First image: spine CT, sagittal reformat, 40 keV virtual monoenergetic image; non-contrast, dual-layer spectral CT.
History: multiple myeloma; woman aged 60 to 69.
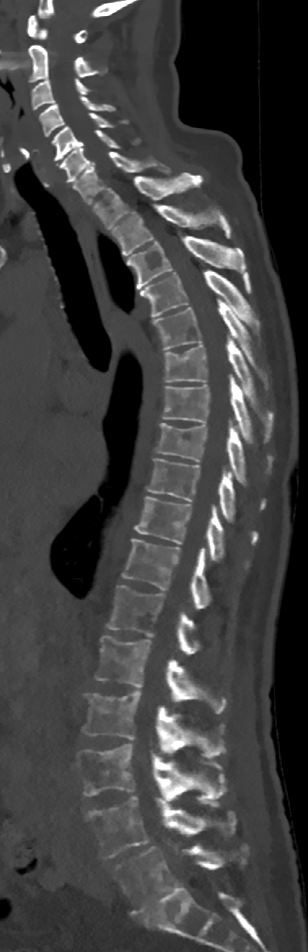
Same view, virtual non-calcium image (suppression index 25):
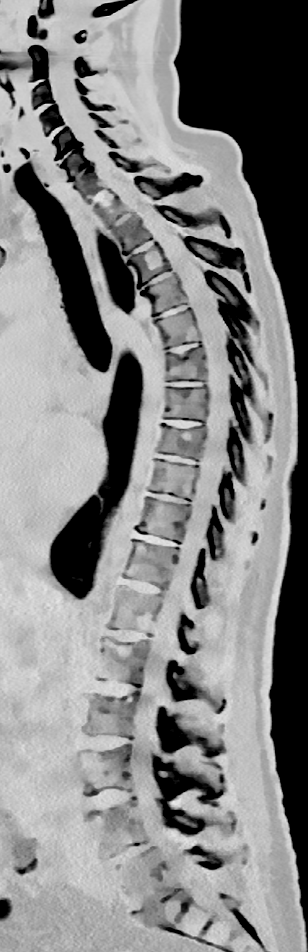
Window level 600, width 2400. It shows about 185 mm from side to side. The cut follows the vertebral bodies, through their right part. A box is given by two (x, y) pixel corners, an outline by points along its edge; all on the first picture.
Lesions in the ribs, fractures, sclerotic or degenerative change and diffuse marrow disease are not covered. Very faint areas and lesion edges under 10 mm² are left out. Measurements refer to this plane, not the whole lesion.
Vertebrae in view: C1 to L5.
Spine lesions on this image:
- Focal lytic lesion, 12 by 9 mm, at (145, 251)-(160, 269).
- Focal lytic lesion, 8 by 6 mm, at (187, 327)-(196, 339).
- Focal lytic lesion, 5 by 3 mm, at (173, 405)-(180, 411).
- Focal lytic lesion, 5 by 4 mm, at (183, 432)-(190, 440).
- Focal lytic lesion, 7 by 5 mm, at (183, 483)-(190, 494).
- Focal lytic lesion, 11 by 9 mm, at (137, 613)-(151, 629).
- Focal lytic lesion, 8 by 5 mm, at (187, 631)-(194, 643).
- Focal lytic lesion, 9 by 6 mm, seen as 2 separate areas, of which the first was measured, (117, 646)-(130, 656) and (104, 640)-(114, 647).
- Focal lytic lesion, 22 by 14 mm, seen as 3 separate areas, of which the first was measured, (82, 755)-(105, 787), (108, 772)-(118, 783) and (109, 760)-(118, 768).
- Focal lytic lesion, 8 by 6 mm, at (93, 816)-(103, 828).